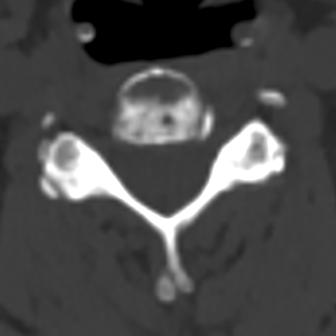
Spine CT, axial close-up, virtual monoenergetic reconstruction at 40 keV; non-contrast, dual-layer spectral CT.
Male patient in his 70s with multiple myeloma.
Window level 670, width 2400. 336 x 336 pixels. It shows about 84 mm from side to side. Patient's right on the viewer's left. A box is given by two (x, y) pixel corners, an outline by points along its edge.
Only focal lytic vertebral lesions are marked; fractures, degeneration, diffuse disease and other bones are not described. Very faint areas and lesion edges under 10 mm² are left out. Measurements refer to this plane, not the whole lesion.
Cervical spine.
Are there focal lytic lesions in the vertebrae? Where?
Lytic lesion, 15 x 6 mm, at (128, 77)-(189, 100).
In all, one lytic lesion on this image.